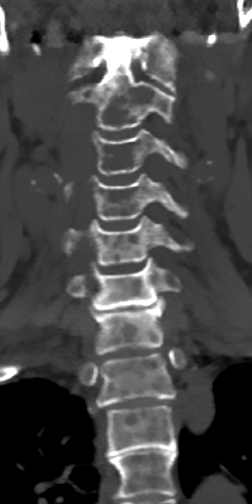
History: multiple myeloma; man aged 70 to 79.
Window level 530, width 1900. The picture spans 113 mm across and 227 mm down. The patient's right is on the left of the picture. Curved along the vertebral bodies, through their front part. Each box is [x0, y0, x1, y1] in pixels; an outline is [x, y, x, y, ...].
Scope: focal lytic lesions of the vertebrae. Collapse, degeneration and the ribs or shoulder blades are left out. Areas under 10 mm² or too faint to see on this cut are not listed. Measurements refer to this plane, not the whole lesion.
Coronal reconstruction of a spine CT, virtual monoenergetic reconstruction at 40 keV; low-dose technique without contrast.
Levels shown: C1 to T3.
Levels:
C1: [72, 34, 175, 90]
C2: [72, 45, 175, 130]
C3: [94, 130, 185, 174]
C4: [66, 174, 186, 220]
C5: [63, 217, 180, 265]
C6: [66, 259, 180, 310]
C7: [95, 300, 164, 354]
T1: [96, 353, 175, 406]
T2: [107, 405, 176, 455]
T3: [111, 451, 175, 497]
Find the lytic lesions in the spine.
Focal osteolytic lesion, 26 x 17 mm, outline [124, 77, 127, 78, 128, 83, 132, 87, 147, 87, 153, 92, 153, 95, 149, 106, 136, 106, 134, 103, 129, 102, 120, 105, 118, 107, 120, 110, 127, 110, 127, 119, 119, 126, 115, 126, 105, 123, 102, 117, 109, 100, 114, 95, 119, 97, 124, 94, 120, 86, 120, 81]. Focal osteolytic lesion, 19 x 12 mm, at [102, 142, 136, 169]. Focal osteolytic lesion, 19 x 12 mm, at [103, 188, 136, 215]. Focal osteolytic lesion, 5 x 3 mm, at [128, 235, 138, 242]. 8 x 6 mm focal osteolytic lesion, at [123, 324, 136, 341]. Focal osteolytic lesion, 6 x 5 mm, at [125, 414, 136, 425]. Focal osteolytic lesion, 5 x 4 mm, at [146, 476, 155, 486].
Total: seven focal osteolytic lesions. Largest: 26 x 17 mm.